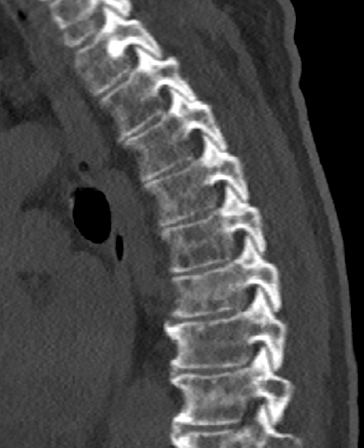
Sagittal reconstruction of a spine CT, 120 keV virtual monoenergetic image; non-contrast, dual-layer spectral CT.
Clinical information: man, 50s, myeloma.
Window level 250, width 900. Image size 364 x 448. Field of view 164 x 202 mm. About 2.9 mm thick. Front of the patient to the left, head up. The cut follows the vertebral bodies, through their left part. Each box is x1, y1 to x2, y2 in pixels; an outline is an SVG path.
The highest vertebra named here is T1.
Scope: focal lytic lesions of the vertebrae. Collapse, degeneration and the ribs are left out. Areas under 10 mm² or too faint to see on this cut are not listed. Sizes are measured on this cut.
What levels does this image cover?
Vertebrae in view: T1 to T10.
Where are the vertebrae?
T1: x1=49 y1=0 x2=131 y2=45; T2: x1=75 y1=8 x2=160 y2=93; T3: x1=100 y1=49 x2=196 y2=138; T4: x1=125 y1=90 x2=226 y2=181; T5: x1=144 y1=136 x2=247 y2=225; T6: x1=162 y1=186 x2=264 y2=272; T7: x1=172 y1=238 x2=281 y2=316; T8: x1=166 y1=289 x2=285 y2=369; T9: x1=172 y1=348 x2=293 y2=425; T10: x1=172 y1=406 x2=302 y2=447
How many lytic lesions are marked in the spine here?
Eleven focal osteolytic lesions.
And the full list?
- 9 mm focal osteolytic lesion, in 2 parts (size of the first), x1=58 y1=4 x2=78 y2=19 and x1=65 y1=26 x2=84 y2=37.
- 10 mm focal osteolytic lesion, in 2 parts (size of the first), x1=90 y1=69 x2=106 y2=83 and x1=89 y1=56 x2=99 y2=61.
- 22 mm focal osteolytic lesion, outline M128 89L139 90L133 94L139 98L141 103L157 101L159 104L153 112H147L143 120L137 119V123L133 126L128 124V109L120 108L117 106H120V103L111 101V96L131 95L132 94Z.
- 13 mm focal osteolytic lesion, at x1=150 y1=149 x2=177 y2=163.
- 15 mm focal osteolytic lesion, in 2 parts (size of the first), outline M178 176H190V182L186 188L177 189V194L174 196L176 198H172L170 197V194L159 185L162 181H170Z and x1=197 y1=192 x2=209 y2=206.
- 17 mm focal osteolytic lesion, in 3 parts (size of the first), outline M217 234L222 237V244L225 251L224 257L212 258L203 262H195L191 257L190 250L203 244H209L217 251L218 245L214 239Z, x1=185 y1=228 x2=211 y2=241 and x1=179 y1=257 x2=188 y2=266.
- 5 mm focal osteolytic lesion, at x1=210 y1=303 x2=220 y2=309.
- 11 mm focal osteolytic lesion, in 2 parts (size of the first), x1=215 y1=344 x2=239 y2=361 and x1=199 y1=327 x2=217 y2=340.
- 5 mm focal osteolytic lesion, at x1=229 y1=323 x2=239 y2=329.
- 12 mm focal osteolytic lesion, in 2 parts (size of the first), x1=214 y1=405 x2=239 y2=417 and x1=193 y1=380 x2=211 y2=393.
- Partly shown focal osteolytic lesion, at x1=200 y1=436 x2=220 y2=447.